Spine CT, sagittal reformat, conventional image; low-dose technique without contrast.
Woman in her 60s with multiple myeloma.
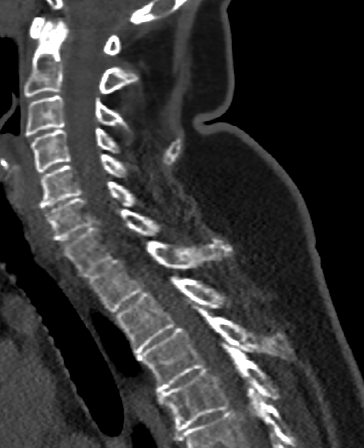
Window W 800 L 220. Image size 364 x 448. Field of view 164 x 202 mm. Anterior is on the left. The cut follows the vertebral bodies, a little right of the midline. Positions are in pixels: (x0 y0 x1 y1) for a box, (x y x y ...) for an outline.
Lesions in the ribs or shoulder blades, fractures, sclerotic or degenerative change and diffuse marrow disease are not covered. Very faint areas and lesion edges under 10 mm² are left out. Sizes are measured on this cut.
Vertebrae in view: C1 to T5.
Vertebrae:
C1: (31 18 120 54); C2: (24 22 137 96); C3: (25 95 122 135); C4: (31 129 117 172); C5: (40 154 126 207); C6: (47 182 133 239); C7: (64 209 157 277); T1: (89 239 232 310); T2: (117 278 221 353); T3: (140 309 290 391); T4: (159 347 276 430); T5: (176 389 296 447)
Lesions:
[{"label": "focal osteolytic lesion", "size": "0.6 x 0.4 cm", "location": "(38 58 48 68)"},
{"label": "focal osteolytic lesion", "size": "1.3 x 0.4 cm", "location": "seen as 2 separate areas, of which the first was measured, (176 393 190 419) and (191 389 204 407)"},
{"label": "focal osteolytic lesion", "size": "partly visible", "location": "(213 442 225 447)"}]